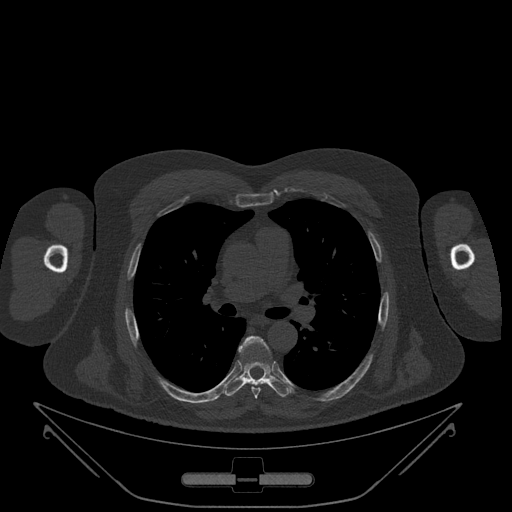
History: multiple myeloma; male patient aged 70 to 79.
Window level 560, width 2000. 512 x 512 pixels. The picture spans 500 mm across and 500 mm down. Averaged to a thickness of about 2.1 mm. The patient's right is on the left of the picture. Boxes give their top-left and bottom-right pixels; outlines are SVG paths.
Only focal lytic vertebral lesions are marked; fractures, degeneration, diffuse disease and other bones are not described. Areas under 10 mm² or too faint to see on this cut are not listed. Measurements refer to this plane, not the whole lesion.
Axial CT slice of the trunk, conventional image; unenhanced low-dose dual-energy scan.
The slice lies in the thoracic spine.
Vertebra: x1=225 y1=362 x2=288 y2=396.
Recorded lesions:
No lytic lesion is recorded on this cut.